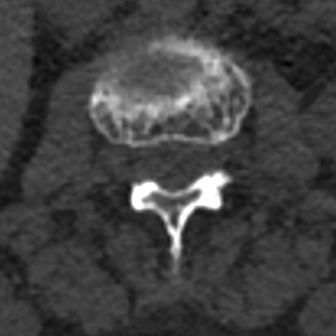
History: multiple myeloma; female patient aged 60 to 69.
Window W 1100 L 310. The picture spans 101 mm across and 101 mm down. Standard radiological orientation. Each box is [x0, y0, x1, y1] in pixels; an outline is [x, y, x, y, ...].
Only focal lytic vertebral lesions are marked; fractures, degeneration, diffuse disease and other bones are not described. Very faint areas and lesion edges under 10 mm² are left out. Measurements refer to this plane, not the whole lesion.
Spine CT, axial close-up, standard (polyenergetic) image; low-dose, no contrast.
Lumbar spine.
This is L2.
Vertebra: [90, 40, 251, 259].
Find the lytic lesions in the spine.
Lytic lesion, 18 x 6 mm, in 3 parts (size of the first), [148, 118, 206, 136], [210, 105, 222, 127] and [229, 89, 245, 109].
Total: one lytic lesion.